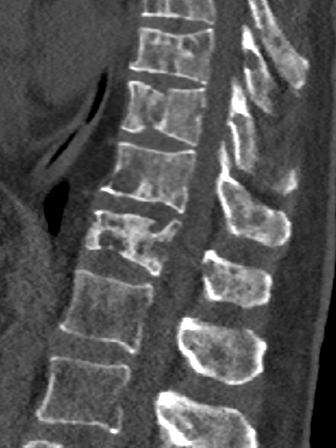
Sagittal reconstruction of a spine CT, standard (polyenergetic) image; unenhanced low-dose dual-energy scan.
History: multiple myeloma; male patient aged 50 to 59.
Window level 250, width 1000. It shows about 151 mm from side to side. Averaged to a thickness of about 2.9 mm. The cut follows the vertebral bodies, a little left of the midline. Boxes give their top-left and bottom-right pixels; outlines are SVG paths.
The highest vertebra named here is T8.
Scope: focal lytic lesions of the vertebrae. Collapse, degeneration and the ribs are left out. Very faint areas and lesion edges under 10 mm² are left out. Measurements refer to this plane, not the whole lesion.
Levels shown: T8 to L3.
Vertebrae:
T8: x1=142 y1=0 x2=306 y2=85; T9: x1=129 y1=28 x2=273 y2=108; T10: x1=122 y1=80 x2=295 y2=191; T11: x1=101 y1=143 x2=289 y2=246; T12: x1=86 y1=210 x2=271 y2=307; L1: x1=60 y1=270 x2=265 y2=384; L2: x1=36 y1=357 x2=256 y2=447; L3: x1=23 y1=441 x2=61 y2=447
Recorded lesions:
- Partly shown osteolytic lesion, in 2 parts, x1=170 y1=0 x2=187 y2=14 and x1=142 y1=0 x2=156 y2=11.
- 12 x 8 mm osteolytic lesion, in 3 parts (size of the first), x1=183 y1=35 x2=208 y2=53, x1=149 y1=54 x2=158 y2=68 and x1=167 y1=55 x2=174 y2=72.
- 8 x 6 mm osteolytic lesion, at x1=243 y1=53 x2=256 y2=69.
- 11 x 6 mm osteolytic lesion, at x1=144 y1=109 x2=163 y2=128.
- 18 x 12 mm osteolytic lesion, at x1=112 y1=156 x2=142 y2=192.
- 12 x 8 mm osteolytic lesion, at x1=99 y1=232 x2=124 y2=250.
- 8 x 6 mm osteolytic lesion, in 3 parts (size of the first), x1=152 y1=242 x2=167 y2=258, x1=138 y1=241 x2=147 y2=251 and x1=149 y1=226 x2=160 y2=231.